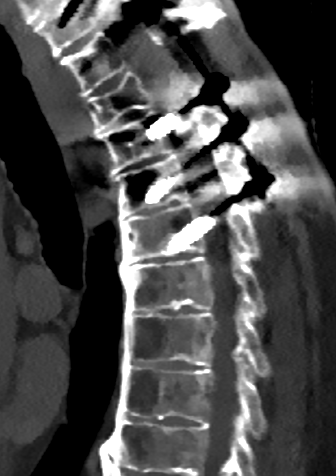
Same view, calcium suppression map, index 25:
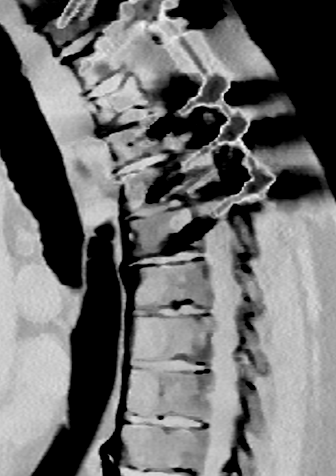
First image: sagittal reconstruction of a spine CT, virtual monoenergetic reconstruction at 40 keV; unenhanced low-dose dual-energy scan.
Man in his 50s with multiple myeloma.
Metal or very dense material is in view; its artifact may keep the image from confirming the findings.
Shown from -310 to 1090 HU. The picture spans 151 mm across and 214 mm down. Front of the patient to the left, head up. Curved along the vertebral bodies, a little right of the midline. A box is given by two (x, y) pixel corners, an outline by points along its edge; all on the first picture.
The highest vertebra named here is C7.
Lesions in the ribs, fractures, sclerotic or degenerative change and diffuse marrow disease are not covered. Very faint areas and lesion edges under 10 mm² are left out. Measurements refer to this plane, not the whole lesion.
Vertebrae in view: C7 to T11.
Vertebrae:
C7: (17, 0)-(52, 23)
T1: (35, 0)-(134, 55)
T2: (61, 5)-(217, 96)
T3: (89, 73)-(149, 133)
T4: (98, 109)-(238, 173)
T5: (116, 147)-(272, 218)
T6: (122, 204)-(258, 264)
T7: (120, 248)-(264, 316)
T8: (125, 308)-(269, 376)
T9: (118, 357)-(264, 436)
T10: (103, 415)-(256, 475)
T11: (100, 447)-(119, 475)
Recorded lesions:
| Finding | Size | Location |
|---|---|---|
| focal osteolytic lesion | 16 by 11 mm | outline (129, 77) (134, 79) (135, 95) (139, 102) (123, 108) (115, 108) (112, 106) (111, 98) (124, 91) (124, 86) |
| focal osteolytic lesion | 17 by 10 mm | (135, 270)-(158, 304) |
| focal osteolytic lesion | 4 by 3 mm | (178, 273)-(184, 281) |
| focal osteolytic lesion | 20 by 15 mm | (133, 318)-(167, 359) |
| focal osteolytic lesion | 20 by 13 mm | (129, 370)-(158, 412) |
| focal osteolytic lesion | 17 by 12 mm | (122, 426)-(152, 460) |
| focal osteolytic lesion | 11 by 7 mm | (169, 448)-(187, 465) |